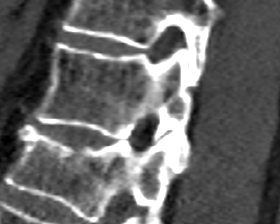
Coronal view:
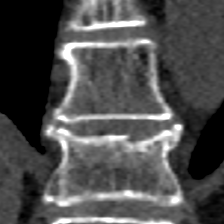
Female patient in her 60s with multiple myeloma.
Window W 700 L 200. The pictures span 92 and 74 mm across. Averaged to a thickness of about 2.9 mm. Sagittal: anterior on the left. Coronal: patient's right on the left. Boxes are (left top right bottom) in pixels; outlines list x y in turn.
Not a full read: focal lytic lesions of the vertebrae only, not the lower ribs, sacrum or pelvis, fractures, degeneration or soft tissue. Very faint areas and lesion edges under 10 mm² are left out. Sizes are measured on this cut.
Sagittal and coronal CT close-ups of one vertebra, conventional reconstruction; low-dose, no contrast.
Thoracic and lumbar spine.
The pictures are centered on T11. Also in view: T10, T12 and L1.
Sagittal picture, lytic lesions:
- Osteolytic lesion, partly visible, at (113 0 124 13).
- Osteolytic lesion, 14 x 7 mm, at (57 50 80 91); attenuation near -10 HU.
- Osteolytic lesion, 6 x 3 mm, at (116 70 127 87).
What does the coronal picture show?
- Osteolytic lesion, 4 x 3 mm, at (112 80 121 91).
- Osteolytic lesion, 13 x 4 mm, at (135 45 147 85).
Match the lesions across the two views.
Sagittal (57 50 80 91) matches coronal (135 45 147 85); AP 8 mm, transverse 4 mm, craniocaudal 14 mm.